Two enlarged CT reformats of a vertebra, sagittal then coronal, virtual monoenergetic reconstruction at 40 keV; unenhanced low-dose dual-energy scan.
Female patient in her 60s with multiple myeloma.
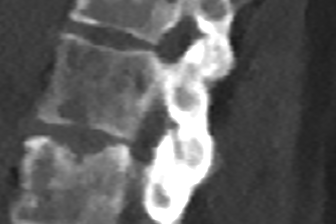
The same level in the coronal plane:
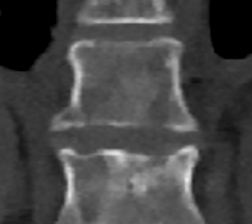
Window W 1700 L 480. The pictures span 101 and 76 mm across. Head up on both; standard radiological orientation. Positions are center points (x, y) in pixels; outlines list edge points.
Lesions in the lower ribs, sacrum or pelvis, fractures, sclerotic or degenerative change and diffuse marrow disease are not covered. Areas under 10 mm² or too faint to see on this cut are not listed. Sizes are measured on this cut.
Thoracic and lumbar spine.
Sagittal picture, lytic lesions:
Lytic lesion, 9 mm, at center (72, 108). 10 mm lytic lesion, at center (82, 59). 6 mm lytic lesion, at center (42, 169).
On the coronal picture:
Partly shown lytic lesion, at center (108, 7). Lytic lesion, 5 mm, at center (153, 65). 8 mm lytic lesion, at center (158, 109). Partly shown lytic lesion, at center (86, 214).
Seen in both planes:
Sagittal center (72, 108) matches coronal center (158, 109); AP 8 mm, transverse 6 mm, craniocaudal 8 mm.
The lesion at center (82, 59) (sagittal) is the one at center (153, 65) (coronal): 9 mm front to back, 5 mm side to side, 6 mm tall.